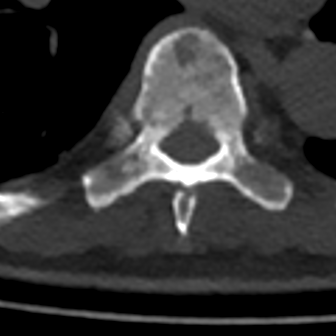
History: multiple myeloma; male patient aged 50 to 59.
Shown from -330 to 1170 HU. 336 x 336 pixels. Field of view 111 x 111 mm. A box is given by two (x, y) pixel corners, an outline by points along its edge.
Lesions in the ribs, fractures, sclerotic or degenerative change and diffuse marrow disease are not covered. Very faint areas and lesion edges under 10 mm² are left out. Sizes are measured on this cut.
Axial CT slice, enlarged on the vertebra, monoenergetic 40 keV image; low-dose, no contrast.
The slice lies in the thoracic spine.
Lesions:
8 x 5 mm lytic lesion, at (175, 42)-(191, 64).
Summary: one lytic lesion.